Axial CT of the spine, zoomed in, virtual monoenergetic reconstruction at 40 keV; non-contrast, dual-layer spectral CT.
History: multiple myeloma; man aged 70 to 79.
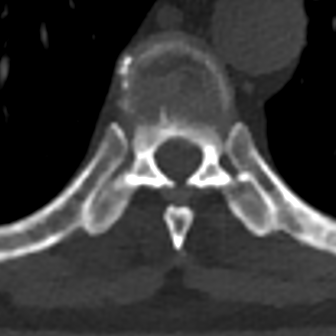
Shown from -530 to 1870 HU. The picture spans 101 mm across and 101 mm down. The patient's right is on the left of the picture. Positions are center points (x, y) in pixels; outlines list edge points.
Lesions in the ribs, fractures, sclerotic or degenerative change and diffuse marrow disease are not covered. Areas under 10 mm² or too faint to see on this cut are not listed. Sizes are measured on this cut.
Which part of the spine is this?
Region: thoracic spine.
The slice cuts parts of T7 and T8.
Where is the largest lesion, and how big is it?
No lytic lesion is recorded on this cut.